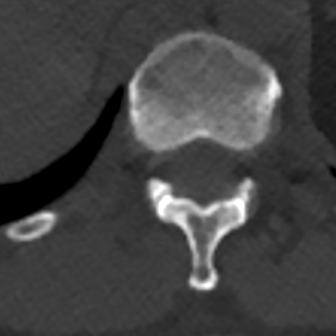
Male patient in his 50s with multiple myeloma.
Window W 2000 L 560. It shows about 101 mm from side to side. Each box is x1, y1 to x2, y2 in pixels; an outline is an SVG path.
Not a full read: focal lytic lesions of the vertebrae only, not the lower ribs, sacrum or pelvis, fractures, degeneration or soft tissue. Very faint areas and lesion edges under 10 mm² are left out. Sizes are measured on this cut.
Axial CT of the spine, zoomed in, 40 keV virtual monoenergetic image; low-dose technique without contrast.
Thoracic and lumbar spine.
The slice cuts parts of T12 and L1.
Vertebra: x1=129 y1=31 x2=280 y2=197.
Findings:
No lytic lesion is recorded on this cut.